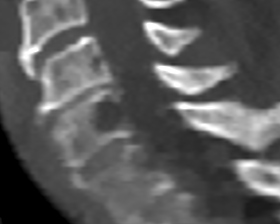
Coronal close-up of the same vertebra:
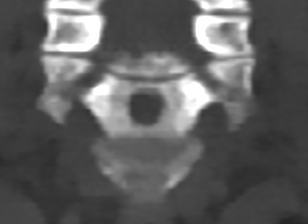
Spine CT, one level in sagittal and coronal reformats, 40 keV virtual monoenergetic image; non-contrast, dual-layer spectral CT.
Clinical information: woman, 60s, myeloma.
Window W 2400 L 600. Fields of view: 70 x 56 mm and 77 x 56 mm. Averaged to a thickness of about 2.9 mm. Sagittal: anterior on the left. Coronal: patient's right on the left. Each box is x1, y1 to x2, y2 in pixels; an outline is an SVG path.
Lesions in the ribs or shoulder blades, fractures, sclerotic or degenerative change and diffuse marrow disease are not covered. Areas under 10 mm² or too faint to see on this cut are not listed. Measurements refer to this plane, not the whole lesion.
Cervical and thoracic spine.
Centered on C6. Also in view: C4, C5, C7 and T1.
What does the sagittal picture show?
Focal osteolytic lesion, 1.0 x 0.8 cm, outline M106 95L122 107L123 120L114 129L99 132L91 121L96 117L97 103L103 101Z.
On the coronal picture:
- Focal osteolytic lesion, 1.0 x 0.8 cm, outline M142 88L160 94V114L151 125L135 122L130 115V97Z.
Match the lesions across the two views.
The lesion at x1=91 y1=95 x2=123 y2=132 (sagittal) is the one at x1=130 y1=88 x2=162 y2=125 (coronal): 8 mm front to back, 8 mm side to side, 9 mm tall.